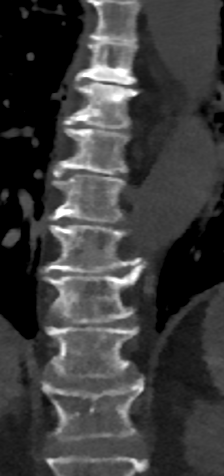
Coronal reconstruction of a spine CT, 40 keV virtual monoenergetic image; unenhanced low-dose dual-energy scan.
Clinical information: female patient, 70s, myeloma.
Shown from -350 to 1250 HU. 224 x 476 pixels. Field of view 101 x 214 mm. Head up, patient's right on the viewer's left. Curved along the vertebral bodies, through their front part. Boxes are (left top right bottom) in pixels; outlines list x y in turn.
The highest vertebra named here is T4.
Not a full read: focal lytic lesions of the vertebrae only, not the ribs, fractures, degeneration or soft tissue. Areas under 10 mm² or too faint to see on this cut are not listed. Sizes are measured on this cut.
Levels shown: T4 to L1.
Spine lesions on this image:
Lytic lesion, 8 x 3 mm, at (109 49 116 65). Lytic lesion, 8 x 4 mm, in 2 parts (size of the first), (98 231 107 248) and (73 248 82 257). 11 x 7 mm lytic lesion, at (85 280 106 295). 12 x 10 mm lytic lesion, in 2 parts (size of the first), outline (75 397 82 397 83 401 88 399 91 402 89 413 85 416 88 420 84 420 79 411 66 411 74 402 73 399) and (94 413 104 420).
Summary: four lytic lesions. The largest measures 12 x 10 mm.